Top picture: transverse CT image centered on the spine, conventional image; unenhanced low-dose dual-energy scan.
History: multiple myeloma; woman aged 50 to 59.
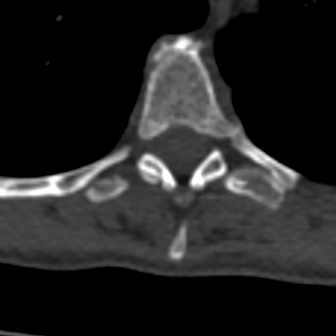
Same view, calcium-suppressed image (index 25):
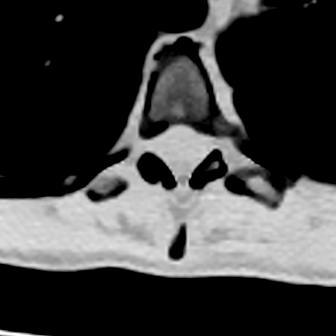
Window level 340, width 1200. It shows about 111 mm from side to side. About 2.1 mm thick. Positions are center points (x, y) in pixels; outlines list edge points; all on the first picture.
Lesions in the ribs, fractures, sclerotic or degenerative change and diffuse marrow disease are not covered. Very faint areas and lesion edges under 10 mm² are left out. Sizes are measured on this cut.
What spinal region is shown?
Region: thoracic spine.
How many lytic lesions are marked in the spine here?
No focal lytic lesion is marked on this image.